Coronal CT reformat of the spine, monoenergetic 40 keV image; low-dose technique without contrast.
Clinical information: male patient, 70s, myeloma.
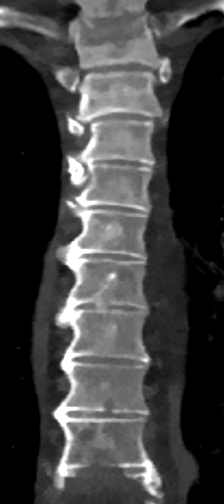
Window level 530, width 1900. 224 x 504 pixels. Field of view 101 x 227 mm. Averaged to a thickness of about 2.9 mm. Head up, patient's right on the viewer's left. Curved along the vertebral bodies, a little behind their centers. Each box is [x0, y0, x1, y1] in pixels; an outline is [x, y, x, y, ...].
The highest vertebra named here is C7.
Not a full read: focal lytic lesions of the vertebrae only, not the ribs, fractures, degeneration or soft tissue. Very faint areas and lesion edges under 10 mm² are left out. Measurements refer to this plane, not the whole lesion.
The image shows C7 to T10.
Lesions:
[{"label": "focal osteolytic lesion", "size": "11 x 9 mm", "location": "[118, 268, 137, 289]"},
{"label": "focal osteolytic lesion", "size": "partly visible", "location": "outline [65, 477, 126, 477, 139, 483, 150, 497, 145, 499, 144, 503, 63, 503, 58, 499, 58, 495, 64, 490]"}]